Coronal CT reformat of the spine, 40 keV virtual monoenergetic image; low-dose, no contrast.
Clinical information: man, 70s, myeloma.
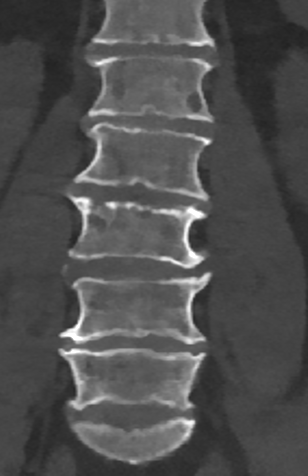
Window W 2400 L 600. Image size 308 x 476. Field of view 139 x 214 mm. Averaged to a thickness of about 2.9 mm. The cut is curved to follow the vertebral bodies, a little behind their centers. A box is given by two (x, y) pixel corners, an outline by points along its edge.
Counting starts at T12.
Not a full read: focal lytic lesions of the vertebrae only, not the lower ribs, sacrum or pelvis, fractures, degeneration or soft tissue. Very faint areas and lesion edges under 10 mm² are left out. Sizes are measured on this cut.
Levels shown: T12 to L5.
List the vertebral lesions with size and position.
Lytic lesion, 7 mm, at (113, 85)-(124, 99). 9 mm lytic lesion, at (187, 92)-(200, 111). Lytic lesion, 6 mm, at (117, 163)-(125, 174). Lytic lesion, 9 mm, at (89, 216)-(105, 228).
In all, four lytic lesions on this image.